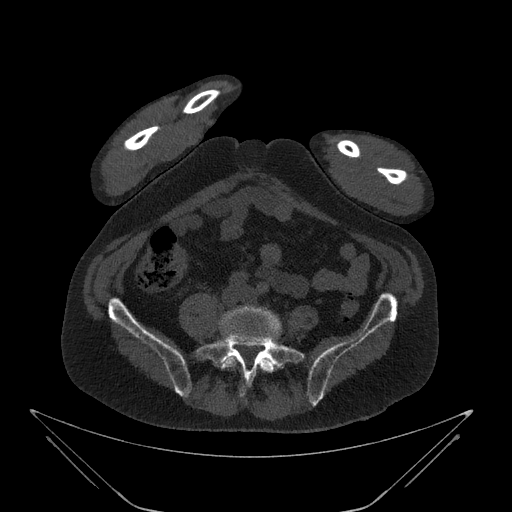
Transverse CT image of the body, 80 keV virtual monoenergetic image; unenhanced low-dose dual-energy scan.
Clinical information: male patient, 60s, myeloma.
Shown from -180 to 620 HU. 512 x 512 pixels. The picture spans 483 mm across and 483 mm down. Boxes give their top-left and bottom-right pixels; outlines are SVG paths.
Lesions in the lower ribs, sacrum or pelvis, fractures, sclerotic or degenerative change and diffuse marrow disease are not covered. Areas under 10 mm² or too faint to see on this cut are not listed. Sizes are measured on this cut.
Lumbar spine.
The vertebra's cross-section is at x1=196 y1=335 x2=303 y2=385.
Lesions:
No focal lytic lesion is marked on this image.